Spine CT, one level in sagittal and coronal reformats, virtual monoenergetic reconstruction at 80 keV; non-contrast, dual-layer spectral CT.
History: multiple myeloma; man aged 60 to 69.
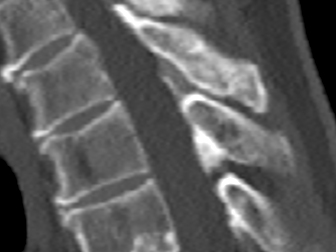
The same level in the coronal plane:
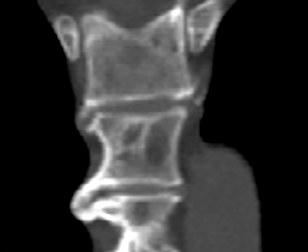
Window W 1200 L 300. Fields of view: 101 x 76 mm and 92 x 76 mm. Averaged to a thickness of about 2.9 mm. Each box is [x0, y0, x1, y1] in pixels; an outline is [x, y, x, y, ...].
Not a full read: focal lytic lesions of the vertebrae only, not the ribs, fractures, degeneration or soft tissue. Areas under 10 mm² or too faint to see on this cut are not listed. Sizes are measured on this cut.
Thoracic spine.
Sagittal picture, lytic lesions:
[{"label": "focal osteolytic lesion", "size": "8 x 4 mm", "location": "[77, 153, 90, 179]"},
{"label": "focal osteolytic lesion", "size": "7 x 4 mm", "location": "[112, 209, 129, 229]"}]
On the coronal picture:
[{"label": "focal osteolytic lesion", "size": "5 x 3 mm", "location": "[125, 130, 137, 143]"},
{"label": "focal osteolytic lesion", "size": "7 x 5 mm", "location": "[148, 140, 163, 164]"},
{"label": "focal osteolytic lesion", "size": "6 x 5 mm", "location": "[135, 202, 150, 221]"}]
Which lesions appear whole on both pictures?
Sagittal [77, 153, 90, 179] matches coronal [148, 140, 163, 164]; AP 4 mm, transverse 5 mm, craniocaudal 8 mm.